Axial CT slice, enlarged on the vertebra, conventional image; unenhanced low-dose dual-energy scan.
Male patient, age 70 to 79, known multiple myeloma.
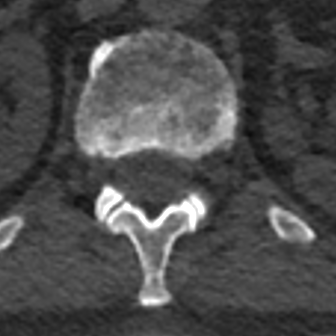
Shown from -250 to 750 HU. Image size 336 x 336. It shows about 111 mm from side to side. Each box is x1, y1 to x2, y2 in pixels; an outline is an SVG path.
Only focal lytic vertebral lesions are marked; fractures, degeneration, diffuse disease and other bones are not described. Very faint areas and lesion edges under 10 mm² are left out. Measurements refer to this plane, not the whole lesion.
Region: thoracic and lumbar spine.
Vertebra: x1=74 y1=30 x2=236 y2=221.
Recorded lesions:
[{"label": "lytic lesion", "size": "10 mm", "location": "in 2 parts (size of the first), outline M185 45L191 49L196 60L189 69L188 76H184L172 67V64L180 58L181 49Z and x1=161 y1=38 x2=173 y2=50"}]